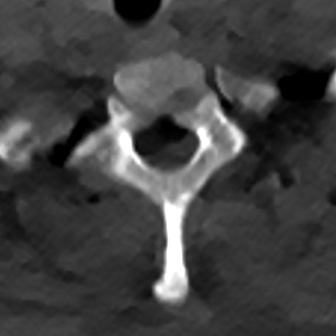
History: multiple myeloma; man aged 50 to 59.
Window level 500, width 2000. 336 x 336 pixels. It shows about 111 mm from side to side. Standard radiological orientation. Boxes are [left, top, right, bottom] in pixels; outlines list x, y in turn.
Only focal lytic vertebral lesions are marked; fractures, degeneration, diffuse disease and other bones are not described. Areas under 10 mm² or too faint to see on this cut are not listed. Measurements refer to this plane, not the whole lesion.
Axial CT of the spine, zoomed in, monoenergetic 40 keV image; unenhanced low-dose dual-energy scan.
Region: cervical and thoracic spine.
Levels in the slice: C7 and T1.
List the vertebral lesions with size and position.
No focal lytic lesion is marked on this image.